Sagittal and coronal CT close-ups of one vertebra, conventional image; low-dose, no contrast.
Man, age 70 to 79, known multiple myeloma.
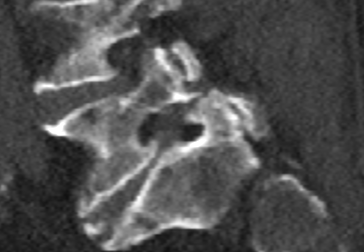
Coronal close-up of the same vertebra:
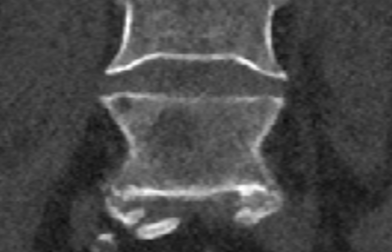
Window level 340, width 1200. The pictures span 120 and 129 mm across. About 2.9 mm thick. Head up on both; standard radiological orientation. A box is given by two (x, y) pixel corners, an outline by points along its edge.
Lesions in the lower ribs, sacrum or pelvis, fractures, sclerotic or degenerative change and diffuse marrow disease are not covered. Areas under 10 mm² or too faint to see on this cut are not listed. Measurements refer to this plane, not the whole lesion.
Lumbar spine.
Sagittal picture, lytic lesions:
- Lytic lesion, 5 x 4 mm, at (82, 108)-(95, 122).
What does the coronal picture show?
Lytic lesion, 5 x 4 mm, at (115, 98)-(129, 111).
Lytic lesion, 20 x 15 mm, at (139, 110)-(196, 162).
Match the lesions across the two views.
Sagittal (82, 108)-(95, 122) matches coronal (115, 98)-(129, 111); AP 4 mm, transverse 5 mm, craniocaudal 5 mm.